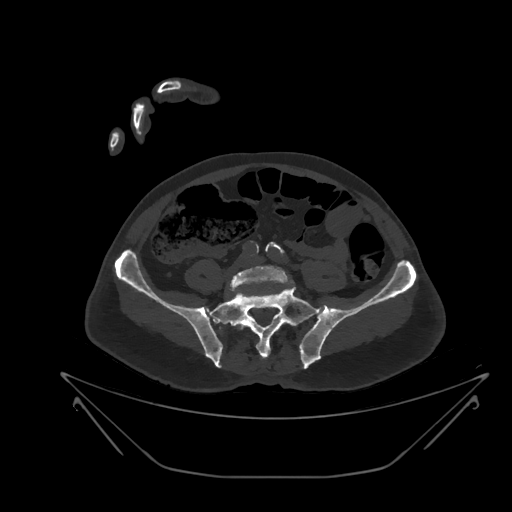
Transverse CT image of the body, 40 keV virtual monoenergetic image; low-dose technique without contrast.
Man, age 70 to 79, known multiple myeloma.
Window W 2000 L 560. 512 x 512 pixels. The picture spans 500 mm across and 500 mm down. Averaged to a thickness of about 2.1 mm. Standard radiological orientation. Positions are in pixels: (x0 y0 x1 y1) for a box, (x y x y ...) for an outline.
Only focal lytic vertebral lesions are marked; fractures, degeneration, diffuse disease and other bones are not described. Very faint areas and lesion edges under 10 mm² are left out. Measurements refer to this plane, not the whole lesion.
The slice lies in the lumbar spine.
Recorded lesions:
No lytic lesion was outlined on this cut.